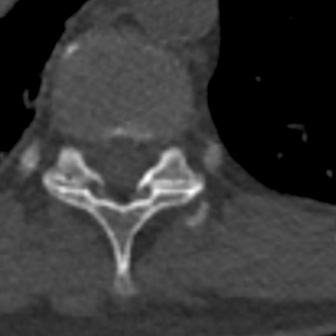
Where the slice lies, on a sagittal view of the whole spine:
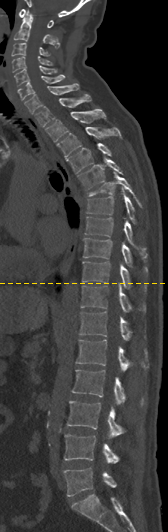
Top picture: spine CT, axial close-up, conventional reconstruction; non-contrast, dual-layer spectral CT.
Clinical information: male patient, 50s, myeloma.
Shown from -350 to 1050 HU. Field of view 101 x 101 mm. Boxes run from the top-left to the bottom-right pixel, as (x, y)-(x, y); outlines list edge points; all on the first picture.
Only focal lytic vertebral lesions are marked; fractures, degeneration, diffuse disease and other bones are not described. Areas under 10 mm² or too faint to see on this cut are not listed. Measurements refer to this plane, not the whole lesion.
The slice cuts parts of T10 and T11.
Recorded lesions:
No lytic lesion was outlined on this cut.